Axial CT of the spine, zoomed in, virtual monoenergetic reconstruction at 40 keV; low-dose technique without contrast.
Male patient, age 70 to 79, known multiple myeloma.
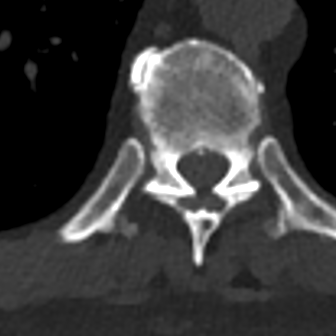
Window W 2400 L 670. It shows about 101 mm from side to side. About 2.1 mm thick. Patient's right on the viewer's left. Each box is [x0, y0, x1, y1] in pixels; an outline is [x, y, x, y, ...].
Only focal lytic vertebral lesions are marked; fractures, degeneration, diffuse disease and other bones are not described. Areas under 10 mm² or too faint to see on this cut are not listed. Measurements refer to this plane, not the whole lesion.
Region: thoracic spine.
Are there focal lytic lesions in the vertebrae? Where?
No lytic lesion is recorded on this cut.